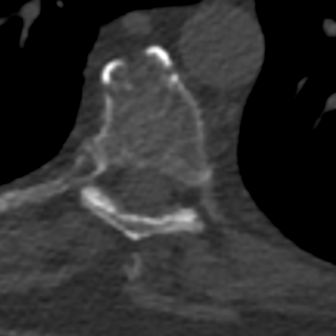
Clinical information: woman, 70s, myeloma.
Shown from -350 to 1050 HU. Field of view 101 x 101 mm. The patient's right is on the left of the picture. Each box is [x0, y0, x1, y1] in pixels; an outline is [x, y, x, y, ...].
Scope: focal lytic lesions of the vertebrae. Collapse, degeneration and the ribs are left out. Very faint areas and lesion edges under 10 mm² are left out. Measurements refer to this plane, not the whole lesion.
Transverse CT image centered on the spine, conventional image; unenhanced low-dose dual-energy scan.
Region: thoracic spine.
This is T8.
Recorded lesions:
- 11 x 6 mm osteolytic lesion, in 2 parts (size of the first), outline [149, 65, 158, 69, 158, 79, 148, 83, 145, 92, 135, 97, 134, 93, 139, 88, 134, 84, 133, 78, 145, 77] and outline [161, 87, 166, 87, 170, 93, 178, 93, 185, 103, 177, 110, 176, 120, 173, 120, 169, 113, 171, 97, 166, 96, 160, 100, 157, 95].